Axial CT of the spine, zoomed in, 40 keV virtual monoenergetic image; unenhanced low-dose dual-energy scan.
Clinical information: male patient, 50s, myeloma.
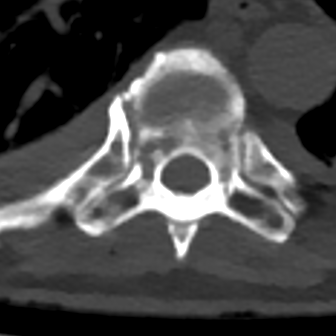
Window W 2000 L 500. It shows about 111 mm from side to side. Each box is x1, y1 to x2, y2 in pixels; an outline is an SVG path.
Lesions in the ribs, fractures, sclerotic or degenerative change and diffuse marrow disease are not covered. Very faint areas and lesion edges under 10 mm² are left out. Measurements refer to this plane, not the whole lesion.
Region: thoracic spine.
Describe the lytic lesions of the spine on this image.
16 x 9 mm osteolytic lesion, outline M161 139H172L176 145L167 151L158 147L148 154V157L153 160V177L144 178L140 148L146 142L158 144Z.
7 x 3 mm osteolytic lesion, at x1=218 y1=130 x2=228 y2=151.